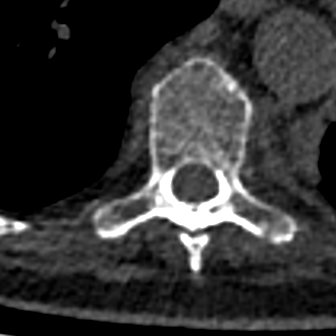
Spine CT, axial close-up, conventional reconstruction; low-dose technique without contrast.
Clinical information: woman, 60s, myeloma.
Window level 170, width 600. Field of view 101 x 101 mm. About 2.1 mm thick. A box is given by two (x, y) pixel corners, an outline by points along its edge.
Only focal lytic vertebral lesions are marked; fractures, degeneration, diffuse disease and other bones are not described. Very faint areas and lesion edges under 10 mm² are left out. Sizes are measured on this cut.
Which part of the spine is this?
The slice lies in the thoracic spine.
Levels in the slice: T8 and T9.
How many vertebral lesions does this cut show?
Two lytic lesions.
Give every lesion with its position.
7 mm lytic lesion, at (159, 151)-(180, 166).
11 mm lytic lesion, at (213, 97)-(244, 125).